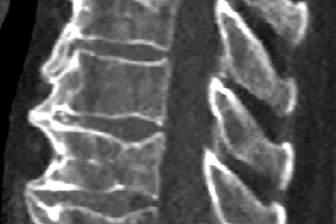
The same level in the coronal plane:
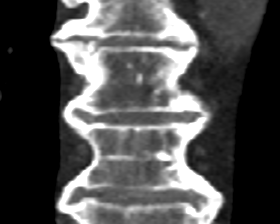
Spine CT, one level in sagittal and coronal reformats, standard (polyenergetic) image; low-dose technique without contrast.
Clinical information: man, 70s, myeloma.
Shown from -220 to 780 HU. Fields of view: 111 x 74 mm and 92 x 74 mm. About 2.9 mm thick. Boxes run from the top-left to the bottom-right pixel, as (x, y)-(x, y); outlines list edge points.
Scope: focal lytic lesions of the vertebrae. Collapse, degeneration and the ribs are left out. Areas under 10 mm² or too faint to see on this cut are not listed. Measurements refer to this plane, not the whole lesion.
The pictures show the thoracic spine.
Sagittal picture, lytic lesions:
| Label | Size on this cut | Position |
|---|---|---|
| lytic lesion | 5 x 4 mm | (159, 7)-(170, 20) |
| lytic lesion | 16 x 5 mm, mean about 60 HU | (85, 58)-(101, 106) |
| lytic lesion | partly shown | (72, 212)-(87, 223) |
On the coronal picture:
| Finding | Size | Location |
|---|---|---|
| lytic lesion | 22 x 17 mm, mean about 60 HU | (107, 52)-(160, 105) |
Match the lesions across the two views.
The lesion at (85, 58)-(101, 106) (sagittal) is the one at (107, 52)-(160, 105) (coronal): 5 mm front to back, 18 mm side to side, 18 mm tall.